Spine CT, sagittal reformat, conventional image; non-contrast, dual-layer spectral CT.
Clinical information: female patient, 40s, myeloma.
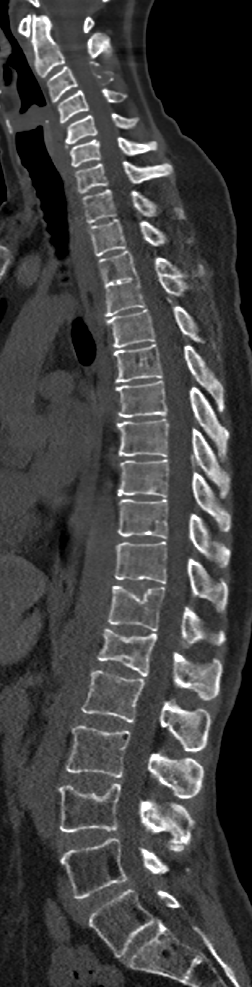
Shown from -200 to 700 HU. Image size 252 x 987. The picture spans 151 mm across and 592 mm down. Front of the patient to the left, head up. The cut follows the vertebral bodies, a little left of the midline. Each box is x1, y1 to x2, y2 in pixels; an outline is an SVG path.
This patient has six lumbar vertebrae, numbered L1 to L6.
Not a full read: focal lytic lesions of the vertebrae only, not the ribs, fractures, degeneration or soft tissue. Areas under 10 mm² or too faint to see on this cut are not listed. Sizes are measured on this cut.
Vertebrae in view: C1 to L6.
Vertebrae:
C1: x1=18 y1=15 x2=93 y2=36; C2: x1=31 y1=15 x2=111 y2=77; C3: x1=47 y1=62 x2=113 y2=101; C4: x1=59 y1=89 x2=126 y2=122; C5: x1=65 y1=113 x2=137 y2=144; C6: x1=70 y1=137 x2=157 y2=166; C7: x1=75 y1=162 x2=171 y2=192; T1: x1=83 y1=189 x2=183 y2=222; T2: x1=89 y1=219 x2=165 y2=254; T3: x1=99 y1=251 x2=180 y2=284; T4: x1=105 y1=276 x2=187 y2=315; T5: x1=107 y1=306 x2=199 y2=347; T6: x1=114 y1=345 x2=224 y2=410; T7: x1=117 y1=382 x2=228 y2=455; T8: x1=118 y1=419 x2=228 y2=492; T9: x1=118 y1=460 x2=230 y2=531; T10: x1=119 y1=500 x2=230 y2=566; T11: x1=116 y1=542 x2=227 y2=611; T12: x1=108 y1=586 x2=225 y2=645; L1: x1=98 y1=629 x2=220 y2=700; L2: x1=81 y1=671 x2=211 y2=751; L3: x1=67 y1=726 x2=202 y2=798; L4: x1=59 y1=784 x2=193 y2=850; L5: x1=60 y1=838 x2=166 y2=898; L6: x1=88 y1=889 x2=178 y2=956
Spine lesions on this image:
Lytic lesion, 6 mm, at x1=65 y1=77 x2=72 y2=84. Lytic lesion, 4 mm, at x1=86 y1=177 x2=91 y2=183. 10 mm lytic lesion, at x1=107 y1=263 x2=116 y2=279. 6 mm lytic lesion, at x1=126 y1=271 x2=134 y2=277. 5 mm lytic lesion, at x1=135 y1=354 x2=139 y2=362. 5 mm lytic lesion, at x1=148 y1=359 x2=152 y2=365. 6 mm lytic lesion, at x1=150 y1=521 x2=155 y2=531. 8 mm lytic lesion, at x1=176 y1=775 x2=184 y2=786. 15 mm lytic lesion, at x1=64 y1=790 x2=75 y2=815. Lytic lesion, 11 mm, at x1=70 y1=860 x2=82 y2=874. 14 mm lytic lesion, at x1=107 y1=856 x2=118 y2=878. 13 mm lytic lesion, at x1=130 y1=906 x2=145 y2=922.
Summary: twelve lytic lesions. Largest: 15 mm.